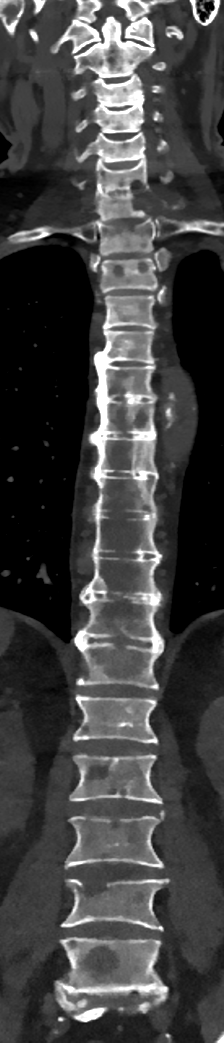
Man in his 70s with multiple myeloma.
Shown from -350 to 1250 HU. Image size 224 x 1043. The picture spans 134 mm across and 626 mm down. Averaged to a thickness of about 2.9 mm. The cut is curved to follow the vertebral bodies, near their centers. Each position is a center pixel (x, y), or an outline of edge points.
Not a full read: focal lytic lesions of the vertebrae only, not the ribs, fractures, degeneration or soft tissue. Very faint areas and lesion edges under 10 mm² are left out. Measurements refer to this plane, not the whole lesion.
Spine CT, coronal reformat, virtual monoenergetic reconstruction at 40 keV; low-dose technique without contrast.
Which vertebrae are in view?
Vertebrae in view: C1 to L5.
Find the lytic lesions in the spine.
5 x 3 mm focal lytic lesion, at center (85, 62).
7 x 5 mm focal lytic lesion, at center (111, 62).
20 x 13 mm focal lytic lesion, at center (142, 195).
7 x 6 mm focal lytic lesion, at center (117, 270).
7 x 6 mm focal lytic lesion, at center (142, 266).
10 x 7 mm focal lytic lesion, in 2 parts (size of the first), center (116, 388) and center (122, 373).
14 x 11 mm focal lytic lesion, in 2 parts (size of the first), center (121, 419) and center (140, 419).
21 x 15 mm focal lytic lesion, at center (119, 455).
22 x 20 mm focal lytic lesion, outline (108, 479) (125, 480) (124, 485) (126, 490) (132, 492) (135, 491) (135, 496) (132, 497) (134, 501) (133, 506) (130, 508) (127, 507) (121, 511) (112, 511) (108, 508) (102, 507) (104, 502) (110, 499) (104, 490).
6 x 3 mm focal lytic lesion, at center (146, 508).
27 x 20 mm focal lytic lesion, outline (104, 519) (125, 519) (137, 522) (138, 525) (140, 523) (141, 525) (138, 527) (142, 532) (138, 536) (140, 541) (138, 545) (127, 551) (104, 548) (100, 531) (100, 522).
26 x 19 mm focal lytic lesion, outline (104, 560) (130, 562) (135, 567) (138, 567) (140, 572) (134, 578) (137, 587) (134, 590) (125, 592) (108, 589) (100, 572) (100, 565).
28 x 12 mm focal lytic lesion, at center (121, 610).
9 x 3 mm focal lytic lesion, at center (85, 673).
4 x 3 mm focal lytic lesion, at center (85, 728).
15 x 8 mm focal lytic lesion, at center (97, 772).
6 x 3 mm focal lytic lesion, at center (112, 791).
17 x 7 mm focal lytic lesion, at center (91, 890).
6 x 5 mm focal lytic lesion, at center (64, 978).
5 x 4 mm focal lytic lesion, at center (72, 944).
24 x 17 mm focal lytic lesion, outline (100, 946) (105, 946) (119, 961) (115, 963) (116, 967) (113, 966) (109, 969) (110, 971) (102, 973) (98, 976) (93, 976) (96, 971) (91, 968) (82, 968) (80, 963) (86, 955) (90, 953) (90, 950).